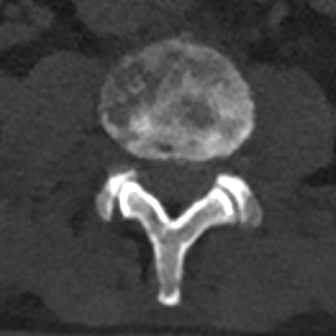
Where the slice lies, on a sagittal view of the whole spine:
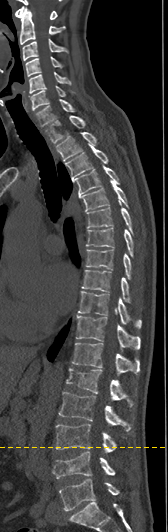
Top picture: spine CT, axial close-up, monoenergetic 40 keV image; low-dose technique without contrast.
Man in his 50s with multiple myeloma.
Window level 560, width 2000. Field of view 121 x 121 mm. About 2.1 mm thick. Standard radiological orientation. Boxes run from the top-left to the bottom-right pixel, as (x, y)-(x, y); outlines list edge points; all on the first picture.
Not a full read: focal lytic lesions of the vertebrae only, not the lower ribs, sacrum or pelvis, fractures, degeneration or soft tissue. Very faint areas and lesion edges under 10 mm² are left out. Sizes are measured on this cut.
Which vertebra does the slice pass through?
The slice cuts parts of L3 and L4.
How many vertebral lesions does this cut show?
One focal osteolytic lesion.
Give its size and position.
Focal osteolytic lesion, 25 mm, seen as 2 separate areas, of which the first was measured, outline (133, 62) (141, 63) (155, 79) (160, 79) (160, 82) (153, 90) (152, 100) (151, 91) (148, 90) (147, 100) (146, 82) (139, 73) (132, 77) (132, 84) (127, 89) (139, 103) (130, 110) (127, 123) (122, 126) (123, 130) (122, 127) (108, 121) (106, 107) (112, 105) (110, 88) (115, 87) (116, 71) (127, 68) and (156, 52)-(176, 77).